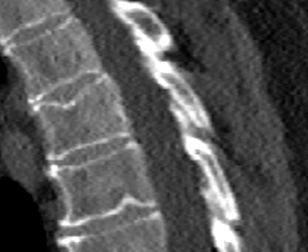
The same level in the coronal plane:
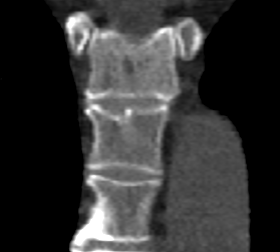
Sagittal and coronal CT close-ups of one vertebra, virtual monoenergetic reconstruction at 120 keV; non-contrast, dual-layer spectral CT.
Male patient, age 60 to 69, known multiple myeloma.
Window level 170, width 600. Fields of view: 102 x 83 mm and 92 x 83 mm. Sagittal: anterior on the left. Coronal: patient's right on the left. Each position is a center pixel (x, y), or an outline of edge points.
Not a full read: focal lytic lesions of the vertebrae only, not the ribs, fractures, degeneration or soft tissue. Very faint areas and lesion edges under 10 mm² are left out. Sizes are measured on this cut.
Region: thoracic spine.
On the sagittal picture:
[{"label": "focal lytic lesion", "size": "12 x 5 mm", "location": "center (45, 59)"}]
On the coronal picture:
[{"label": "focal lytic lesion", "size": "5 x 3 mm", "location": "center (127, 67)"}]